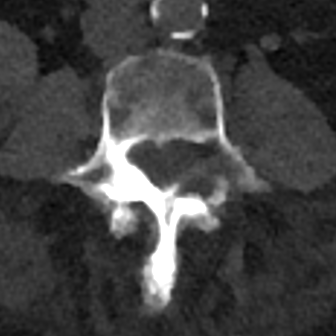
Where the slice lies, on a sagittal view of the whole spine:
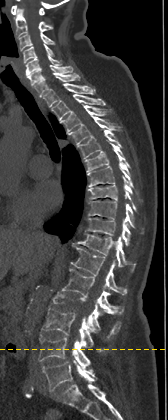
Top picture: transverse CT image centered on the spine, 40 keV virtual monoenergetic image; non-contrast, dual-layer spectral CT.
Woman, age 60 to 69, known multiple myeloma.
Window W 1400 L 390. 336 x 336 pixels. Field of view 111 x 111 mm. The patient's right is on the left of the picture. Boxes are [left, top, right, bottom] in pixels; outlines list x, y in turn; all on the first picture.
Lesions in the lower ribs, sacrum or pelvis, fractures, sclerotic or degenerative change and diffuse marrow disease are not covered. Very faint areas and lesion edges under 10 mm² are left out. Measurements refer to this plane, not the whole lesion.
Levels in the slice: L3 and L4.
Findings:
| Label | Size on this cut | Position |
|---|---|---|
| osteolytic lesion | 8 x 6 mm | [198, 105, 216, 126] |